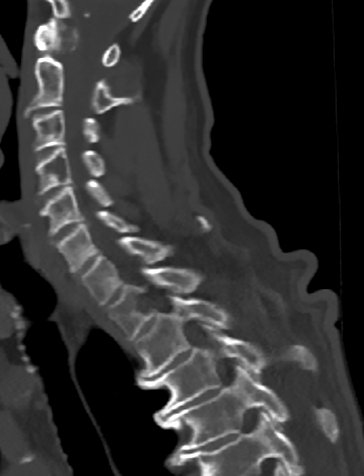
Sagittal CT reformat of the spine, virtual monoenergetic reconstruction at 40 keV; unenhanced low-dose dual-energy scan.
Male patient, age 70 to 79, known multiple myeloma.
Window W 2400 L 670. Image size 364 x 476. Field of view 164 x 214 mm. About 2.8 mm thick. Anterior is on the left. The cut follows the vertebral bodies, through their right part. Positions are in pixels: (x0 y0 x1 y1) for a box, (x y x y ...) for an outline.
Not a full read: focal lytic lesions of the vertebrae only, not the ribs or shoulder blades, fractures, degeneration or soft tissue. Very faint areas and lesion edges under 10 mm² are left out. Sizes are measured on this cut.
The image shows C1 to T5.
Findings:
10 by 9 mm focal osteolytic lesion, at (46 157 66 179).